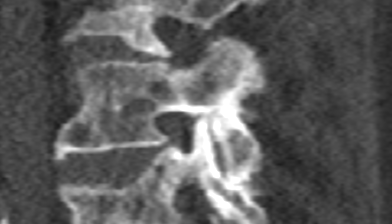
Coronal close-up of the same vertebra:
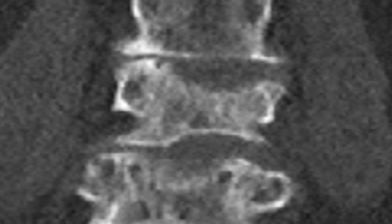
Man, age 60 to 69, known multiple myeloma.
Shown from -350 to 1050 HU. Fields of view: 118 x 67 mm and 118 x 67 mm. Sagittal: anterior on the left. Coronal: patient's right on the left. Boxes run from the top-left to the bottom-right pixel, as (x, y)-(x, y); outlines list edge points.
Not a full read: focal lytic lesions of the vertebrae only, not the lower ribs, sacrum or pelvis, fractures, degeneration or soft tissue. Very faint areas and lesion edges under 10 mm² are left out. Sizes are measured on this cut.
Spine CT, one level in sagittal and coronal reformats, standard (polyenergetic) image; low-dose technique without contrast.
Lumbar spine.
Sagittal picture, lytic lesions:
| Finding | Size | Location |
|---|---|---|
| focal osteolytic lesion | 17 by 13 mm | in 2 parts (size of the first), (100, 98)-(154, 141) and (70, 123)-(89, 144) |
| focal osteolytic lesion | 5 by 4 mm | (150, 82)-(167, 96) |
| focal osteolytic lesion | 5 by 4 mm | (100, 197)-(112, 212) |
| focal osteolytic lesion | 6 by 3 mm | (130, 197)-(142, 213) |
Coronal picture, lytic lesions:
| Label | Size on this cut | Position |
|---|---|---|
| focal osteolytic lesion | partly shown | in 2 parts, (189, 0)-(218, 33) and (245, 0)-(260, 21) |
| focal osteolytic lesion | 4 by 4 mm | (125, 81)-(139, 94) |
| focal osteolytic lesion | 8 by 4 mm | (180, 194)-(192, 218) |
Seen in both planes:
The lesion at (150, 82)-(167, 96) (sagittal) is the one at (125, 81)-(139, 94) (coronal): 5 mm front to back, 4 mm side to side, 4 mm tall.